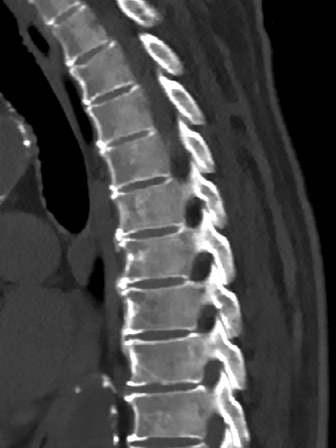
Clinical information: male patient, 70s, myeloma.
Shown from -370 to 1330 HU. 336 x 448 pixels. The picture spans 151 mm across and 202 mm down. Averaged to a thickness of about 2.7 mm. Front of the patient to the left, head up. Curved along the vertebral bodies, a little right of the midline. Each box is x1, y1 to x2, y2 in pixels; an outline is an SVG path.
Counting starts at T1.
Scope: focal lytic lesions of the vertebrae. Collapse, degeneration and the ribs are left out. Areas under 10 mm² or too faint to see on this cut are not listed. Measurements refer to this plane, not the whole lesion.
Sagittal reconstruction of a spine CT, monoenergetic 40 keV image; low-dose, no contrast.
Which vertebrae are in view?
Levels shown: T1 to T11.
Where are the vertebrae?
T1: x1=29 y1=0 x2=79 y2=23
T2: x1=54 y1=0 x2=157 y2=65
T3: x1=70 y1=34 x2=181 y2=103
T4: x1=86 y1=76 x2=203 y2=146
T5: x1=100 y1=121 x2=213 y2=190
T6: x1=112 y1=164 x2=225 y2=238
T7: x1=118 y1=209 x2=235 y2=286
T8: x1=120 y1=265 x2=241 y2=336
T9: x1=124 y1=320 x2=245 y2=388
T10: x1=125 y1=372 x2=249 y2=447
T11: x1=132 y1=431 x2=233 y2=447
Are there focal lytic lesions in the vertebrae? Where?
No lytic lesion is recorded on this cut.